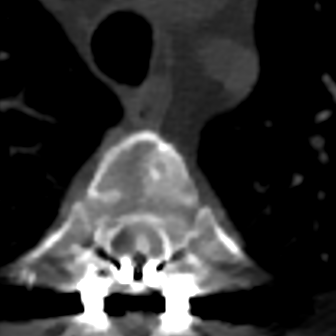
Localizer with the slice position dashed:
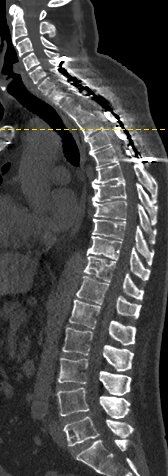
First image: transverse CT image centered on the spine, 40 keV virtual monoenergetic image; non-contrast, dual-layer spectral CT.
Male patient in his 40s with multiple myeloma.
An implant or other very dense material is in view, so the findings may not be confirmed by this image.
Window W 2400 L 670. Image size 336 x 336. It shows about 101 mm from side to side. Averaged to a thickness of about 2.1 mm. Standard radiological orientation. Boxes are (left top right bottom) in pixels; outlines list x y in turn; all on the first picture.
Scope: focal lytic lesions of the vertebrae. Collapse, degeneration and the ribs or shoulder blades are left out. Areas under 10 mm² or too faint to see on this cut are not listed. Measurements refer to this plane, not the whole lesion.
Levels in the slice: T3 and T4.
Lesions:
No focal lytic lesion is marked on this image.